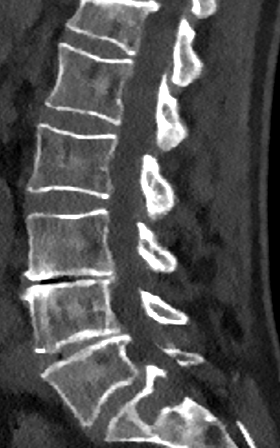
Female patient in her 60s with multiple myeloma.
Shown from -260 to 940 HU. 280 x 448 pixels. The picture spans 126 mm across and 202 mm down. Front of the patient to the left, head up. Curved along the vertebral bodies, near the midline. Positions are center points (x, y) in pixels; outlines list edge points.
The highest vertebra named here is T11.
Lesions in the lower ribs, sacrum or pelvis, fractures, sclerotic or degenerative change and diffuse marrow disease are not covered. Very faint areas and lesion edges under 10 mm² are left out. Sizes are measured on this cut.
Spine CT, sagittal reformat, monoenergetic 40 keV image; low-dose technique without contrast.
Vertebrae in view: T11 to L5.
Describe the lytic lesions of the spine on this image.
7 x 3 mm focal lytic lesion, at center (44, 142). Focal lytic lesion, 17 x 10 mm, at center (92, 240). 7 x 4 mm focal lytic lesion, at center (103, 358).
In all, three focal lytic lesions on this image. Largest: 17 x 10 mm.